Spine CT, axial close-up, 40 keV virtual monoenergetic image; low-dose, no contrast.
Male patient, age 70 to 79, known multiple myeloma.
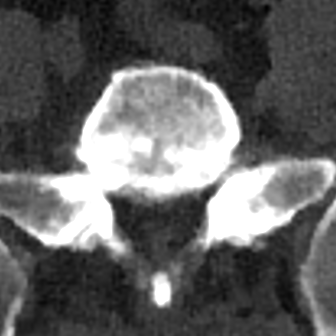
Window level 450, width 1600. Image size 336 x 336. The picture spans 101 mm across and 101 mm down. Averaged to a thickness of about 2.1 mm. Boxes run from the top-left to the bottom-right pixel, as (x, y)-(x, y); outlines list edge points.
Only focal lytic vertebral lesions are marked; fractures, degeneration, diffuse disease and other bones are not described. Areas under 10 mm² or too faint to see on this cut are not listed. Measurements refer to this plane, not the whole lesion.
Lumbar spine.
This is L5.
Vertebra: (80, 67)-(248, 287).
Lesions:
No focal lytic lesion is marked on this image.